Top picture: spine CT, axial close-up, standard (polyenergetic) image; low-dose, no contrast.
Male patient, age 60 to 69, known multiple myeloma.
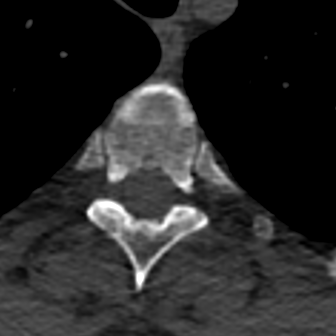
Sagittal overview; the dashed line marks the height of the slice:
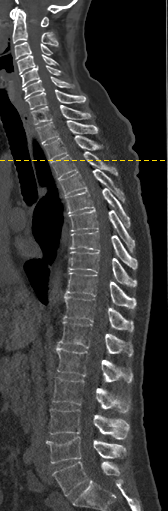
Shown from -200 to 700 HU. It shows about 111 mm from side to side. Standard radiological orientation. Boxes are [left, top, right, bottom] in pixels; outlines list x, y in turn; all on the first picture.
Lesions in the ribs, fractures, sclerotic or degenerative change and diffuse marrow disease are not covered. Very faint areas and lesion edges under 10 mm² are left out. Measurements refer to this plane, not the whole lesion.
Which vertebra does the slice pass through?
The slice cuts parts of T3 and T4.
The vertebra's cross-section is at [87, 104, 206, 286].
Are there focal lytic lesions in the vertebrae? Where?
No lytic lesion was outlined on this cut.